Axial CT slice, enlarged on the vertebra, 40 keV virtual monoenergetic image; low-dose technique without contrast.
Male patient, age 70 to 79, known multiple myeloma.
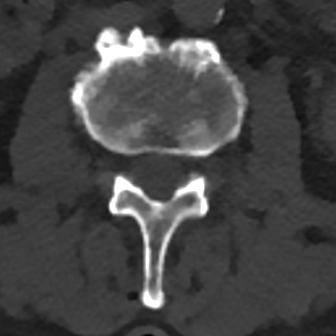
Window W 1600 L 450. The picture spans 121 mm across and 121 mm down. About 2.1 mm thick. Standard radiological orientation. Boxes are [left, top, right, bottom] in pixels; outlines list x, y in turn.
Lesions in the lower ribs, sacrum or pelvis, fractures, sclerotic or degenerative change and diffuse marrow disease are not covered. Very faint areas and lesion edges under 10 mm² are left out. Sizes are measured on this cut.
The slice lies in the lumbar spine.
Level: L3.
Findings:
11 mm osteolytic lesion, at [149, 127, 176, 147].
Total: one osteolytic lesion.